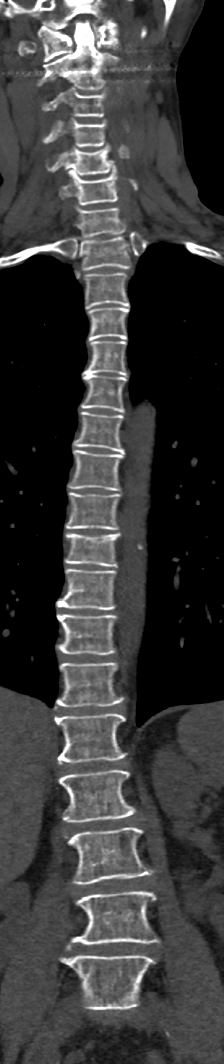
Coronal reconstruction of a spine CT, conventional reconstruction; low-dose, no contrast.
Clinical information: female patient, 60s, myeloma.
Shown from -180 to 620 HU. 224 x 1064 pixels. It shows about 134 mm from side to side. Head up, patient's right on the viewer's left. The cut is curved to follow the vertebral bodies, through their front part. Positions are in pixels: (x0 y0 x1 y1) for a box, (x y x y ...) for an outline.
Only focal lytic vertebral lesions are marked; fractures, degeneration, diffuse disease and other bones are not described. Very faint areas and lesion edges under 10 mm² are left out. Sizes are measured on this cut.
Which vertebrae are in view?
Vertebrae in view: C1 to L5.
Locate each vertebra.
C1: (18 20 117 61)
C2: (39 21 116 90)
C3: (42 88 105 117)
C4: (44 120 106 146)
C5: (48 146 128 174)
C6: (59 170 137 204)
C7: (76 208 125 237)
T1: (79 237 130 269)
T2: (85 273 128 307)
T3: (89 307 127 338)
T4: (85 341 125 373)
T5: (81 375 125 411)
T6: (74 412 122 451)
T7: (68 450 122 489)
T8: (66 493 119 529)
T9: (65 534 119 565)
T10: (57 569 115 608)
T11: (58 615 116 654)
T12: (56 663 122 706)
L1: (55 715 125 762)
L2: (60 770 135 822)
L3: (70 828 151 883)
L4: (71 891 158 943)
L5: (61 956 153 1009)
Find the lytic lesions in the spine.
- Lytic lesion, 5 by 4 mm, at (87 59 93 67).
- Lytic lesion, 9 by 7 mm, at (89 157 101 170); mean about 130 HU.
- Lytic lesion, 8 by 2 mm, at (85 230 97 232).
- Lytic lesion, 6 by 5 mm, at (91 279 98 287).
- Lytic lesion, 6 by 4 mm, seen as 2 separate areas, of which the first was measured, (115 361 121 370) and (99 354 103 361).
- Lytic lesion, 6 by 4 mm, at (110 381 117 389).
- Lytic lesion, 8 by 5 mm, at (104 498 112 507).
- Lytic lesion, 14 by 6 mm, at (70 638 91 648); mean about 90 HU.
- Lytic lesion, 8 by 6 mm, at (68 725 79 736).
- Lytic lesion, 8 by 6 mm, at (70 780 81 789).
- Lytic lesion, 13 by 6 mm, at (119 832 128 853); mean about 30 HU.
- Lytic lesion, 6 by 3 mm, at (129 903 137 908).